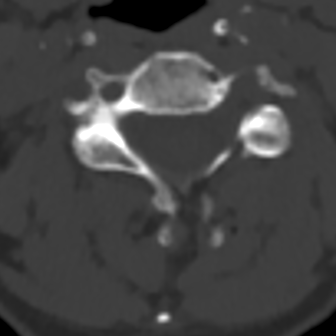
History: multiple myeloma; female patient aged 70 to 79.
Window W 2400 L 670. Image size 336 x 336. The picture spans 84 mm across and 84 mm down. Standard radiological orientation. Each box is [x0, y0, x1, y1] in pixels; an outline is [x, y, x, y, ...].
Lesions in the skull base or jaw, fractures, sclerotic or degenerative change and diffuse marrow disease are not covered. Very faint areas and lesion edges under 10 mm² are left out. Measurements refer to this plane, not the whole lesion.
Spine CT, axial close-up, virtual monoenergetic reconstruction at 40 keV; low-dose technique without contrast.
Cervical spine.
Findings:
No lytic lesion was outlined on this cut.